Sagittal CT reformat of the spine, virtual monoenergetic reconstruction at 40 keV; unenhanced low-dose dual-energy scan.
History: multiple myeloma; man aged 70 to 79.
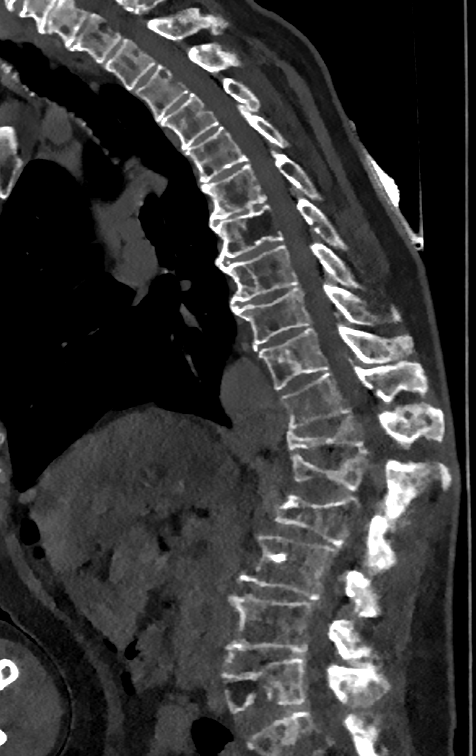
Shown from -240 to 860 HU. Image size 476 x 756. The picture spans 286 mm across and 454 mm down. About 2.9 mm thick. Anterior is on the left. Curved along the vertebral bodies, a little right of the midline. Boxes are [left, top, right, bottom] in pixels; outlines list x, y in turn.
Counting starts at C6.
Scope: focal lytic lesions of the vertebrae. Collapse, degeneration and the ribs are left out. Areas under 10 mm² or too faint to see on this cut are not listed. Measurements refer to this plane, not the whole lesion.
Levels shown: C6 to L5.
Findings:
[{"label": "lytic lesion", "size": "6 by 5 mm", "location": "[61, 25, 69, 33]"},
{"label": "lytic lesion", "size": "7 by 6 mm", "location": "in 2 parts (size of the first), [98, 23, 107, 32] and [92, 34, 104, 44]"},
{"label": "lytic lesion", "size": "11 by 5 mm", "location": "[121, 56, 134, 70]"},
{"label": "lytic lesion", "size": "5 by 3 mm", "location": "[157, 103, 163, 108]"},
{"label": "lytic lesion", "size": "6 by 4 mm", "location": "[160, 70, 167, 77]"},
{"label": "lytic lesion", "size": "5 by 2 mm", "location": "[168, 80, 175, 83]"},
{"label": "lytic lesion", "size": "20 by 9 mm", "location": "[183, 106, 198, 139]"},
{"label": "lytic lesion", "size": "6 by 3 mm", "location": "[232, 85, 239, 91]"},
{"label": "lytic lesion", "size": "10 by 7 mm", "location": "[204, 141, 218, 153]"},
{"label": "lytic lesion", "size": "6 by 5 mm", "location": "[204, 166, 213, 175]"},
{"label": "lytic lesion", "size": "18 by 14 mm", "location": "[225, 177, 247, 205]"},
{"label": "lytic lesion", "size": "25 by 17 mm", "location": "in 2 parts (size of the first), outline [266, 210, 271, 215, 272, 224, 277, 235, 274, 237, 269, 234, 261, 236, 256, 239, 252, 245, 246, 245, 239, 231, 246, 229, 246, 221, 249, 218, 261, 215] and [228, 243, 240, 251]"},
{"label": "lytic lesion", "size": "13 by 8 mm", "location": "in 2 parts (size of the first), [240, 267, 253, 285] and [259, 277, 268, 287]"},
{"label": "lytic lesion", "size": "8 by 4 mm", "location": "[271, 260, 277, 272]"},
{"label": "lytic lesion", "size": "16 by 11 mm", "location": "[254, 313, 278, 331]"},
{"label": "lytic lesion", "size": "11 by 9 mm", "location": "[273, 365, 290, 379]"},
{"label": "lytic lesion", "size": "6 by 4 mm", "location": "[347, 471, 356, 477]"},
{"label": "lytic lesion", "size": "18 by 6 mm", "location": "[284, 506, 313, 517]"},
{"label": "lytic lesion", "size": "11 by 6 mm", "location": "[329, 522, 341, 536]"},
{"label": "lytic lesion", "size": "22 by 6 mm", "location": "in 2 parts (size of the first), [267, 574, 303, 583] and [290, 554, 305, 564]"},
{"label": "lytic lesion", "size": "20 by 16 mm", "location": "[227, 680, 258, 706]"}]